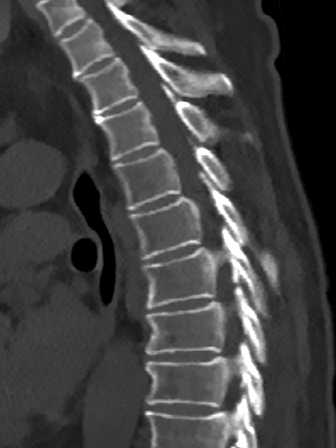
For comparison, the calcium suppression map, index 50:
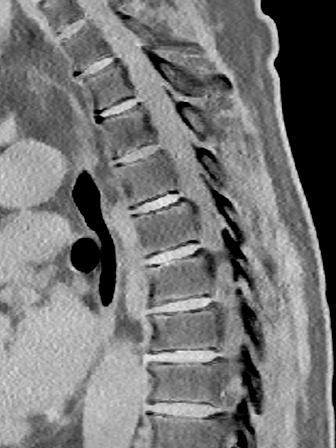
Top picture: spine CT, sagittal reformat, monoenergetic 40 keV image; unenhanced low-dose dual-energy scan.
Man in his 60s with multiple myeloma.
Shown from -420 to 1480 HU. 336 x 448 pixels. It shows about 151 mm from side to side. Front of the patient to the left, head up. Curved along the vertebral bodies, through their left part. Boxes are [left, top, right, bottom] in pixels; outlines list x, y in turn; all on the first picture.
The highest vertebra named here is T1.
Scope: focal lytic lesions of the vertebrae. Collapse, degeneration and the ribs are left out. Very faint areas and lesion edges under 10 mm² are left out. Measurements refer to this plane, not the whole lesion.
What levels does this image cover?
Vertebrae in view: T1 to T10.
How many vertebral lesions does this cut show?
Two osteolytic lesions.
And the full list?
- 5 x 4 mm osteolytic lesion, at [168, 335, 176, 344].
- Partly shown osteolytic lesion, at [159, 439, 166, 447].